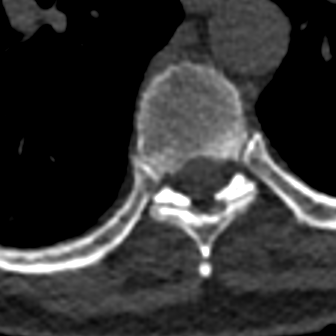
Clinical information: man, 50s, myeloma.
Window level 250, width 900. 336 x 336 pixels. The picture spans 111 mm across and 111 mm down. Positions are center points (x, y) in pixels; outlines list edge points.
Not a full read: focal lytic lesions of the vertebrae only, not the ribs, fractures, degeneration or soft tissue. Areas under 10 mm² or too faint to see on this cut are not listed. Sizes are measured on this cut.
Spine CT, axial close-up, conventional reconstruction; non-contrast, dual-layer spectral CT.
Thoracic spine.
Spine lesions on this image:
No focal lytic lesion is marked on this image.